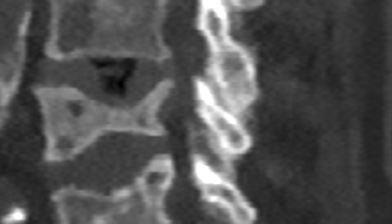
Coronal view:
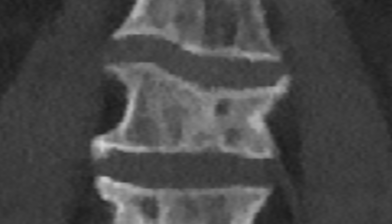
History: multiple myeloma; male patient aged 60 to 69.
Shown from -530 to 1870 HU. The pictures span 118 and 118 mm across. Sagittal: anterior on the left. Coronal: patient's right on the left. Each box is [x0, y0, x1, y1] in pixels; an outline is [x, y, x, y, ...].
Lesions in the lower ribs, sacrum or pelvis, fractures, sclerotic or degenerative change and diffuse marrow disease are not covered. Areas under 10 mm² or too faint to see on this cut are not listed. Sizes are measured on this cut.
Sagittal and coronal CT close-ups of one vertebra, virtual monoenergetic reconstruction at 40 keV; low-dose technique without contrast.
The pictures show the lumbar spine.
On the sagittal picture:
Partly shown lytic lesion, at [59, 0, 95, 51]. Lytic lesion, 5 x 3 mm, at [58, 136, 73, 147]. 5 x 4 mm lytic lesion, at [71, 102, 83, 117]. Partly shown lytic lesion, at [67, 196, 109, 223].
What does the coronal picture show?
Lytic lesion, partly shown, at [202, 0, 259, 46]. 21 x 7 mm lytic lesion, in 2 parts (size of the first), outline [146, 73, 151, 75, 154, 83, 142, 114, 151, 119, 152, 125, 148, 131, 148, 142, 140, 143, 127, 138, 127, 127, 140, 103, 140, 87] and [166, 99, 187, 137]. Lytic lesion, 5 x 4 mm, at [214, 100, 227, 115]. Lytic lesion, 5 x 4 mm, at [225, 129, 239, 141]. 7 x 5 mm lytic lesion, at [140, 198, 158, 217]. Lytic lesion, partly shown, at [179, 195, 230, 223].
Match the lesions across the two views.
Sagittal [58, 136, 73, 147] matches coronal [225, 129, 239, 141]; AP 5 mm, transverse 4 mm, craniocaudal 4 mm.
The lesion at [71, 102, 83, 117] (sagittal) is the one at [214, 100, 227, 115] (coronal): 4 mm front to back, 4 mm side to side, 5 mm tall.